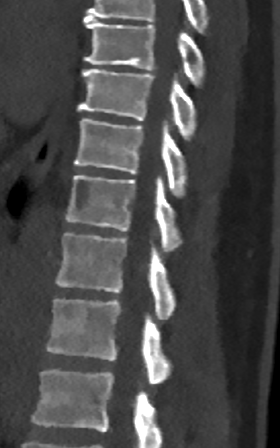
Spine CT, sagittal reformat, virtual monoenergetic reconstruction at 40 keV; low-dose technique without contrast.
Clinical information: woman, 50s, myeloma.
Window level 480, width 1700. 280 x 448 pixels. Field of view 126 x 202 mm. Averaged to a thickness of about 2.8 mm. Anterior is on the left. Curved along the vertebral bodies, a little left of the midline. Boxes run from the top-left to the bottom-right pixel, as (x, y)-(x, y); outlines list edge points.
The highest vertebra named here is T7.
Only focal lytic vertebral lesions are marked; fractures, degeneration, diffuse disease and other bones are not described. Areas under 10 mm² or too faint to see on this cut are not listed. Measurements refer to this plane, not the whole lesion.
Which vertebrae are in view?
Levels shown: T7 to L3.
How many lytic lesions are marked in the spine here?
One focal lytic lesion.
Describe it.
- 14 x 9 mm focal lytic lesion, at (76, 180)-(95, 209).